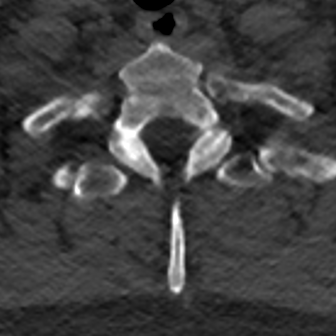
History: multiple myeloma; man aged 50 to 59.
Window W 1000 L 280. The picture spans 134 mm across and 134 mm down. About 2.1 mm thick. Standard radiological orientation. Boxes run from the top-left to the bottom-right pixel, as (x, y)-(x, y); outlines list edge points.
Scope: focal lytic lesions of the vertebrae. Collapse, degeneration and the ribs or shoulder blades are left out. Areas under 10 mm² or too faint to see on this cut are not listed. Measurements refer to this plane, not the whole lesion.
Spine CT, axial close-up, conventional reconstruction; non-contrast, dual-layer spectral CT.
Cervical and thoracic spine.
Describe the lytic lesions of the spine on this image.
No lytic lesion is recorded on this cut.